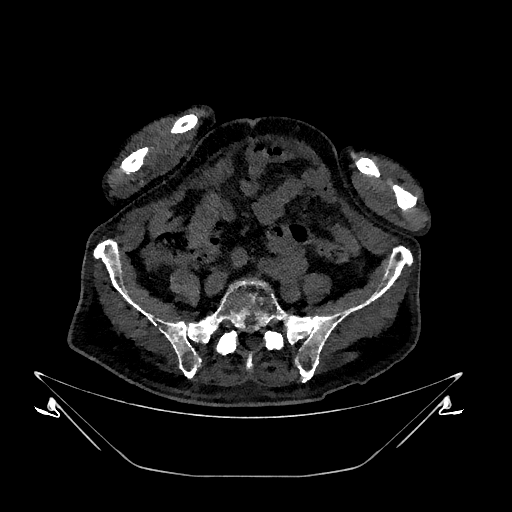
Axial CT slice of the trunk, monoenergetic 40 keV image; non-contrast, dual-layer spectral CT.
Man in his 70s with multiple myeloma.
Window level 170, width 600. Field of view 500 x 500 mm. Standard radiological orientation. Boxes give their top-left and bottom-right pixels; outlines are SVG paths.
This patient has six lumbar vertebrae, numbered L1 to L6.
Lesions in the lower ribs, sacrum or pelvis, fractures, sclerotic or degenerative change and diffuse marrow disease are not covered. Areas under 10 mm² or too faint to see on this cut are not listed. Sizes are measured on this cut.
Lumbar spine.
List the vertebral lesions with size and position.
Focal osteolytic lesion, 16 x 12 mm, at x1=244 y1=314 x2=257 y2=327. Focal osteolytic lesion, 11 x 7 mm, in 2 parts (size of the first), x1=246 y1=286 x2=256 y2=292 and x1=258 y1=289 x2=269 y2=296. 10 x 7 mm focal osteolytic lesion, at x1=268 y1=304 x2=276 y2=312.
In all, three focal osteolytic lesions on this image. The largest measures 16 x 12 mm.